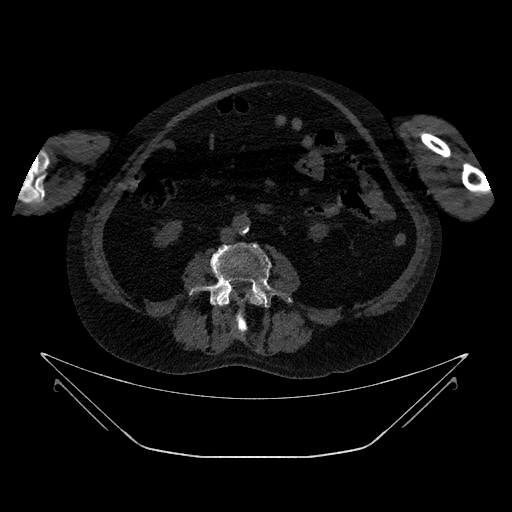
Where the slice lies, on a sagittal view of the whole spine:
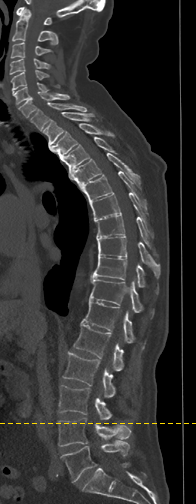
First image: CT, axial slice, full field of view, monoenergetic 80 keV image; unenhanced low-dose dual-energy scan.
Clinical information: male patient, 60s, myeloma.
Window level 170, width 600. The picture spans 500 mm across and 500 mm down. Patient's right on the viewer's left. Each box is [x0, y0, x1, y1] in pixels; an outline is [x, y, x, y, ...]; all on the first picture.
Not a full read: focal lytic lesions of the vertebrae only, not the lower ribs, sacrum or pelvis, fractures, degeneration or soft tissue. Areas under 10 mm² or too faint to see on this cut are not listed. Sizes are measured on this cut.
Levels in the slice: L3 and L4.
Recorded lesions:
No focal lytic lesion is marked on this image.